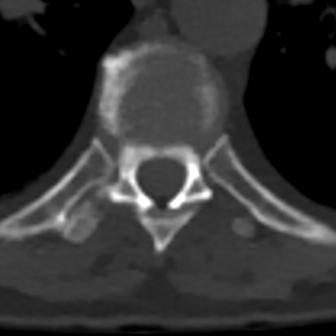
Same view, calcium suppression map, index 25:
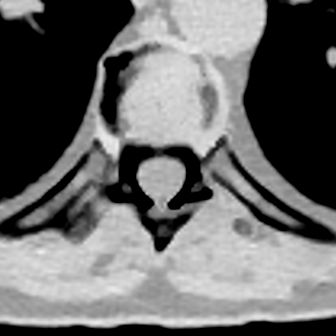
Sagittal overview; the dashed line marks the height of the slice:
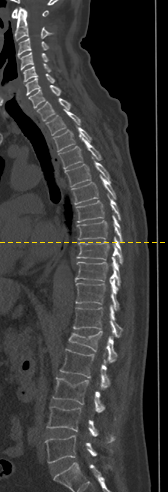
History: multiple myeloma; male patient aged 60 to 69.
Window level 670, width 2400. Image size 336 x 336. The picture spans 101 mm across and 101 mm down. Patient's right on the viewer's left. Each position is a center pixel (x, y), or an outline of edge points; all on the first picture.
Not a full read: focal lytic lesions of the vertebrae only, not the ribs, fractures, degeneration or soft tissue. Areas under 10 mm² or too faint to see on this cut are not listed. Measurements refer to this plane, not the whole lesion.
Top picture: axial CT slice, enlarged on the vertebra, monoenergetic 40 keV image; low-dose technique without contrast.
Levels in the slice: T8 and T9.
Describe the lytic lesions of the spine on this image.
No lytic lesion is recorded on this cut.